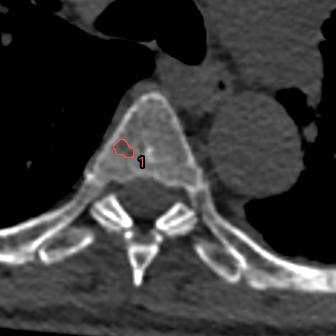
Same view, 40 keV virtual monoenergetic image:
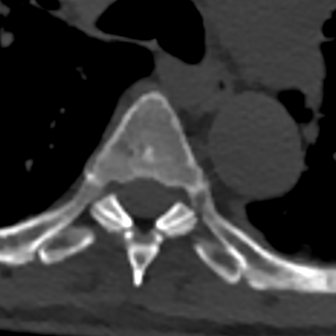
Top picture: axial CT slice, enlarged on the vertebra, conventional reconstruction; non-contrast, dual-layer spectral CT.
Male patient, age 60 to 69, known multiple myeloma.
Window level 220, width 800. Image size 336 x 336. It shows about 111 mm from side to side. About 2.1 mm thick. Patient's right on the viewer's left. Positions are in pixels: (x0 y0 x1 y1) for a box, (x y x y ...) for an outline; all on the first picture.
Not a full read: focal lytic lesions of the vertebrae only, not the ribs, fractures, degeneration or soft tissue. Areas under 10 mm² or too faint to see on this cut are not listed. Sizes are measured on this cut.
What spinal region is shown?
Thoracic spine.
The slice cuts parts of T5 and T6.
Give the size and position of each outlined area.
1. Lytic lesion, 7 mm, at (114 140 132 156).